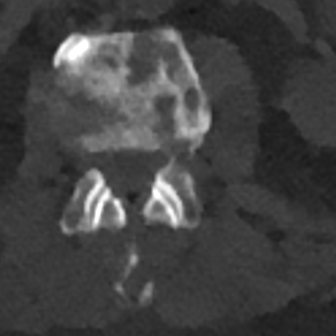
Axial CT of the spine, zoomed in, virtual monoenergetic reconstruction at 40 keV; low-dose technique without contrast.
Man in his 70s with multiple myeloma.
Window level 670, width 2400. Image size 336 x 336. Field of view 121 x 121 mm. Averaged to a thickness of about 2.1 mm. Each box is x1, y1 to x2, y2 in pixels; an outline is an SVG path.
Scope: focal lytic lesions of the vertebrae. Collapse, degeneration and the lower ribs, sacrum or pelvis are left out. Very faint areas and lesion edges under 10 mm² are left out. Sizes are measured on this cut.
Region: lumbar spine.
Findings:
[{"label": "osteolytic lesion", "size": "10 x 6 mm", "location": "x1=125 y1=269 x2=143 y2=295"},
{"label": "osteolytic lesion", "size": "20 x 14 mm", "location": "outline M137 38H147L163 48L173 47L176 58L175 61L169 62L160 53L155 55L153 52L147 59L151 64V71L137 83H132L133 69L129 62L132 56L138 55Z"},
{"label": "osteolytic lesion", "size": "7 x 4 mm", "location": "x1=185 y1=90 x2=197 y2=107"}]